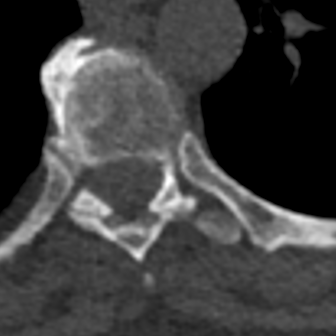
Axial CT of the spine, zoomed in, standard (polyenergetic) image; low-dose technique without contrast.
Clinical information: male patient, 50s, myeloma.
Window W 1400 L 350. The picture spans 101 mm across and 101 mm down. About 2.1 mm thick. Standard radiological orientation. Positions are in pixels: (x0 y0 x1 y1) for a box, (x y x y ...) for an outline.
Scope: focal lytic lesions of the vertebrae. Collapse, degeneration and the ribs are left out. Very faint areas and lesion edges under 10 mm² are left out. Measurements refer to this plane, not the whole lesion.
Region: thoracic spine.
Vertebra: (42 43 194 259).
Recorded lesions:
No focal lytic lesion is marked on this image.